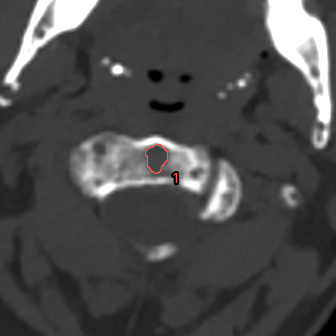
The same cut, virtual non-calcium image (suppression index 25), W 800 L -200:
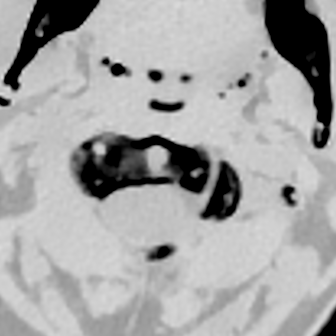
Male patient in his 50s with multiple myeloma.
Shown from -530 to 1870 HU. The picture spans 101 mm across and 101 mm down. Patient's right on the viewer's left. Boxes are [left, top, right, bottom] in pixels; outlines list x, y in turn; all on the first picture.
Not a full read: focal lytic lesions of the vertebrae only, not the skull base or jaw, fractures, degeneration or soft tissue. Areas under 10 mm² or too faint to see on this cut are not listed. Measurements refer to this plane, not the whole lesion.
First image: axial CT of the spine, zoomed in, monoenergetic 40 keV image; unenhanced low-dose dual-energy scan.
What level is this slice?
The slice cuts parts of C1 and C2.
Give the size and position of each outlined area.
1. Osteolytic lesion, 8 x 6 mm, at [146, 145, 166, 172].